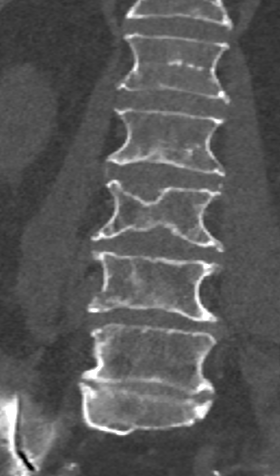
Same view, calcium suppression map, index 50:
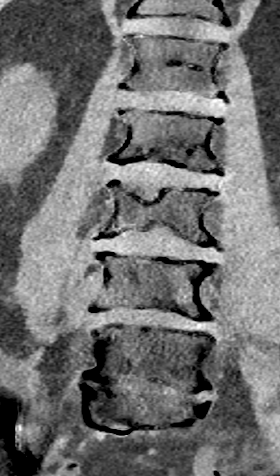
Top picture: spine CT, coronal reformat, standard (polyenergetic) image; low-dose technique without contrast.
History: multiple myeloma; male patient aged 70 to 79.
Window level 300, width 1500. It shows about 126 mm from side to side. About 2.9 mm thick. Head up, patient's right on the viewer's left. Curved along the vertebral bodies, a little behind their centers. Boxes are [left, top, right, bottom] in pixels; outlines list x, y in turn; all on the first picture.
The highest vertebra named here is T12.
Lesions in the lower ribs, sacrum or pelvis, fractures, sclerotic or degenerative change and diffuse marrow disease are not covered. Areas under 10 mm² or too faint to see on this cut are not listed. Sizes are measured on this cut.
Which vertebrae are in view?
The image shows T12 to L5.
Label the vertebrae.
T12: [125, 0, 231, 27]; L1: [117, 34, 228, 102]; L2: [107, 109, 224, 175]; L3: [91, 180, 222, 249]; L4: [88, 251, 220, 322]; L5: [82, 324, 215, 393]
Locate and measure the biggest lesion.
Focal lytic lesion, 24 x 9 mm, seen as 2 separate areas, of which the first was measured, outline [165, 267, 185, 267, 185, 276, 192, 286, 191, 303, 194, 307, 192, 311, 190, 310, 190, 305, 188, 303, 181, 305, 177, 302, 171, 277, 165, 270] and outline [113, 267, 117, 269, 122, 277, 123, 276, 122, 281, 131, 285, 133, 289, 132, 293, 128, 293, 126, 296, 118, 294, 106, 296, 106, 293, 114, 291, 110, 282, 114, 275].
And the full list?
- Focal lytic lesion, 11 x 8 mm, seen as 2 separate areas, of which the first was measured, [121, 200, 138, 223] and [114, 219, 120, 230].
- Focal lytic lesion, 24 x 9 mm, seen as 2 separate areas, of which the first was measured, outline [165, 267, 185, 267, 185, 276, 192, 286, 191, 303, 194, 307, 192, 311, 190, 310, 190, 305, 188, 303, 181, 305, 177, 302, 171, 277, 165, 270] and outline [113, 267, 117, 269, 122, 277, 123, 276, 122, 281, 131, 285, 133, 289, 132, 293, 128, 293, 126, 296, 118, 294, 106, 296, 106, 293, 114, 291, 110, 282, 114, 275].